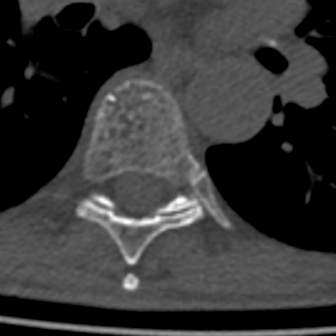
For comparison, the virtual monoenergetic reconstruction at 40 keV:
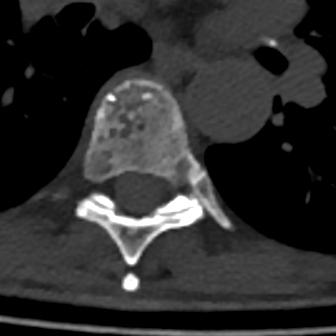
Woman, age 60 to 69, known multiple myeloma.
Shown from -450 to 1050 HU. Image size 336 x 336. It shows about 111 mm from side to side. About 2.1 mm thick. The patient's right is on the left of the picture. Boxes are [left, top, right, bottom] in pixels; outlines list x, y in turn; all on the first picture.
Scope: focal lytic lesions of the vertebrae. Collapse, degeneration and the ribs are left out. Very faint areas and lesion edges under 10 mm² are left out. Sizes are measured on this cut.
First image: transverse CT image centered on the spine, conventional image; low-dose, no contrast.
The slice lies in the thoracic spine.
Vertebra: [77, 81, 199, 263].
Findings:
Focal lytic lesion, 0.6 x 0.4 cm, at [120, 117, 131, 136].
Focal lytic lesion, 0.4 x 0.3 cm, at [176, 161, 186, 172].